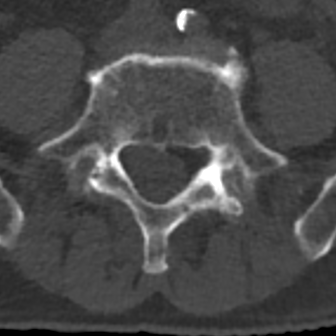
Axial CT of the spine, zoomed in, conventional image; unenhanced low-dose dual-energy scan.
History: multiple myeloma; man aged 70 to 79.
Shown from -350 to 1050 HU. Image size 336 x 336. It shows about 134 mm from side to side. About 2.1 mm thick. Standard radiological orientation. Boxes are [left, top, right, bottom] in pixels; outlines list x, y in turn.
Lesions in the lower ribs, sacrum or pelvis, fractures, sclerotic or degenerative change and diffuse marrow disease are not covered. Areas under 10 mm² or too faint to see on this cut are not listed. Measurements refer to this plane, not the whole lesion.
Lumbar spine.
Level: L5.
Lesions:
No lytic lesion is recorded on this cut.